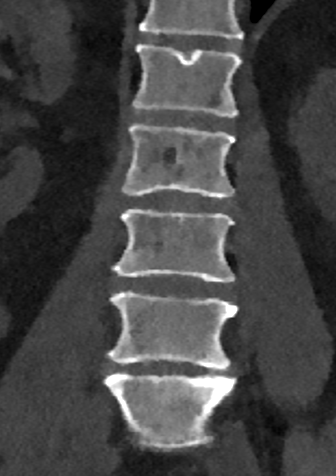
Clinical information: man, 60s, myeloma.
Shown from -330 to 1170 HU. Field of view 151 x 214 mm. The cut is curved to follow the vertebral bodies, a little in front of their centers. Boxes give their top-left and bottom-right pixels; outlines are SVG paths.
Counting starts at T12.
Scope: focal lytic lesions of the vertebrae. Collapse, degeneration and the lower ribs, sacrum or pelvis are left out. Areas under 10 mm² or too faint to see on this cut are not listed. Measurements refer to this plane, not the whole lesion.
Spine CT, coronal reformat, 40 keV virtual monoenergetic image; unenhanced low-dose dual-energy scan.
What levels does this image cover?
Vertebrae in view: T12 to L5.
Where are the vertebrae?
T12: x1=139 y1=0 x2=242 y2=38
L1: x1=133 y1=44 x2=240 y2=116
L2: x1=122 y1=125 x2=234 y2=196
L3: x1=113 y1=209 x2=234 y2=281
L4: x1=109 y1=292 x2=236 y2=368
L5: x1=105 y1=374 x2=235 y2=448
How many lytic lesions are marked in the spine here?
Two osteolytic lesions.
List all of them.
8 x 5 mm osteolytic lesion, at x1=209 y1=92 x2=220 y2=106.
10 x 6 mm osteolytic lesion, at x1=163 y1=148 x2=175 y2=166.